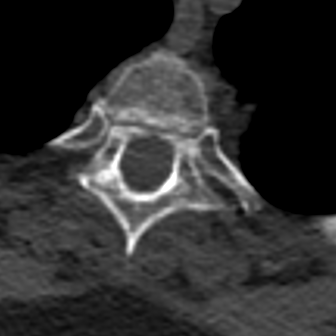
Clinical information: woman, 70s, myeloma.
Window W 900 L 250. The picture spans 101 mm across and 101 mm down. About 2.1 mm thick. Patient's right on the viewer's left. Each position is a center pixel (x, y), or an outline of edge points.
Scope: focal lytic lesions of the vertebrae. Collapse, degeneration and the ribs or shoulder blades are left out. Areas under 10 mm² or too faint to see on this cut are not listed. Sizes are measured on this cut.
Axial CT slice, enlarged on the vertebra, standard (polyenergetic) image; low-dose technique without contrast.
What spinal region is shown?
Thoracic spine.
Levels in the slice: T2 and T3.
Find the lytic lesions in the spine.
No focal lytic lesion is marked on this image.